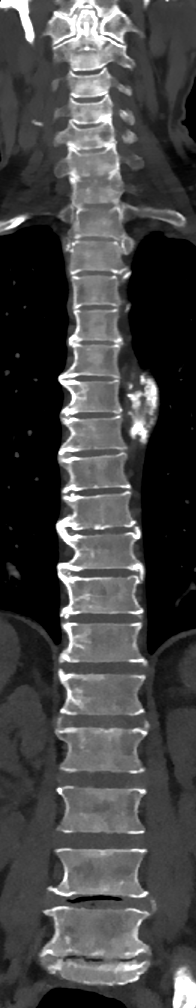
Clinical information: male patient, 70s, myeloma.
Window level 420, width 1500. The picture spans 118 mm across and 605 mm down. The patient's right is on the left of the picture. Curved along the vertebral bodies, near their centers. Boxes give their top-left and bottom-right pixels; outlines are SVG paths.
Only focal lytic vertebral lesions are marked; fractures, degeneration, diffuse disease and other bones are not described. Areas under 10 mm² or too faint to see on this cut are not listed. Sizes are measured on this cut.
Coronal CT reformat of the spine, virtual monoenergetic reconstruction at 40 keV; low-dose technique without contrast.
Levels shown: C1 to L5.
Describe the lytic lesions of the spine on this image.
| Label | Size on this cut | Position |
|---|---|---|
| focal osteolytic lesion | 6 mm | x1=56 y1=50 x2=63 y2=58 |
| focal osteolytic lesion | 7 mm | x1=99 y1=129 x2=109 y2=140 |
| focal osteolytic lesion | 11 mm | x1=77 y1=284 x2=83 y2=301 |
| focal osteolytic lesion | 8 mm | x1=104 y1=349 x2=113 y2=362 |
| focal osteolytic lesion | 6 mm | x1=101 y1=588 x2=106 y2=596 |